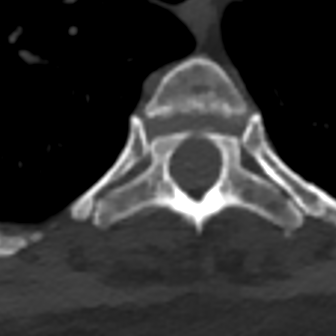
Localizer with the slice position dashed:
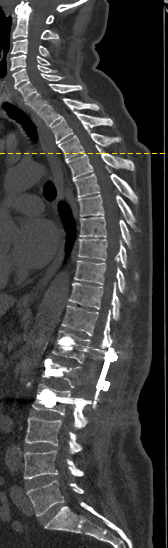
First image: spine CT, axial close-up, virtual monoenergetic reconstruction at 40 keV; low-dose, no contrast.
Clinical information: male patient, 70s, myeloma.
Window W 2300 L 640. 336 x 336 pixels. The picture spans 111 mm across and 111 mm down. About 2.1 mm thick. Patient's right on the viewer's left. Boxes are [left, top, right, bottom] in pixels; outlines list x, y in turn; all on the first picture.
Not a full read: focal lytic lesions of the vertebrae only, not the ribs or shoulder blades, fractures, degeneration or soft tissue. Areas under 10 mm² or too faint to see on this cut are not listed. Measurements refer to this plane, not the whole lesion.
The slice cuts parts of T3 and T4.
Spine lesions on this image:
No lytic lesion was outlined on this cut.